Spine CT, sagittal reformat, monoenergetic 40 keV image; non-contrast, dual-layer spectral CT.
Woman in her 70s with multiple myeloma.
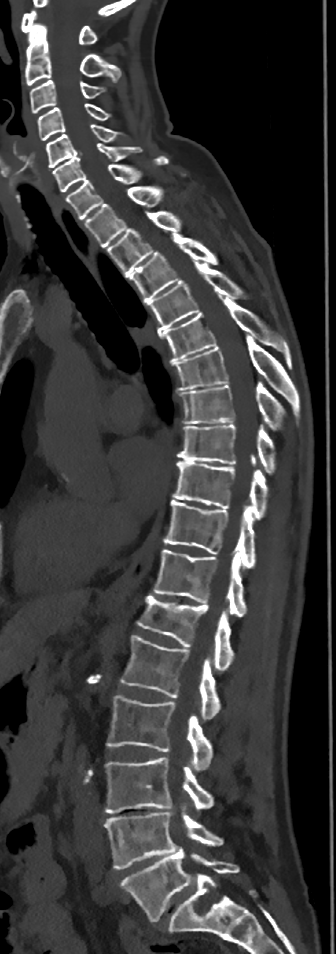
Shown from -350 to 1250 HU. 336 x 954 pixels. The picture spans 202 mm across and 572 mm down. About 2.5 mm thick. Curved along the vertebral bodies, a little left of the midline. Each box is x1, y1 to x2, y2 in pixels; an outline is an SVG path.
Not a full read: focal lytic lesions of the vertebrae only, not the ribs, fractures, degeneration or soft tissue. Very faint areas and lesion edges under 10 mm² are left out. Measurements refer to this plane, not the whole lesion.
Levels shown: C1 to L5.
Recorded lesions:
| Label | Size on this cut | Position |
|---|---|---|
| osteolytic lesion | 15 x 6 mm | x1=114 y1=246 x2=130 y2=267 |
| osteolytic lesion | 11 x 4 mm | x1=128 y1=234 x2=141 y2=248 |
| osteolytic lesion | 13 x 4 mm | x1=139 y1=274 x2=150 y2=293 |
| osteolytic lesion | 9 x 3 mm | x1=191 y1=248 x2=204 y2=255 |
| osteolytic lesion | 6 x 4 mm | x1=163 y1=312 x2=169 y2=322 |
| osteolytic lesion | 7 x 4 mm | x1=199 y1=363 x2=205 y2=374 |
| osteolytic lesion | 15 x 4 mm | x1=212 y1=352 x2=222 y2=376 |
| osteolytic lesion | 11 x 3 mm | x1=195 y1=434 x2=199 y2=451 |
| osteolytic lesion | 8 x 5 mm | x1=188 y1=484 x2=195 y2=496 |
| osteolytic lesion | 4 x 3 mm | x1=212 y1=522 x2=217 y2=527 |
| osteolytic lesion | 10 x 6 mm | x1=153 y1=609 x2=166 y2=622 |
| osteolytic lesion | 5 x 3 mm | x1=131 y1=720 x2=136 y2=726 |
| osteolytic lesion | 7 x 6 mm | x1=143 y1=732 x2=153 y2=742 |
| osteolytic lesion | 6 x 3 mm | x1=112 y1=770 x2=117 y2=778 |
| osteolytic lesion | 17 x 8 mm | x1=151 y1=765 x2=163 y2=792 |